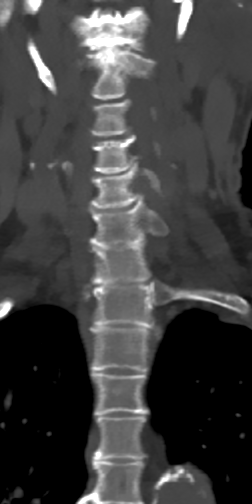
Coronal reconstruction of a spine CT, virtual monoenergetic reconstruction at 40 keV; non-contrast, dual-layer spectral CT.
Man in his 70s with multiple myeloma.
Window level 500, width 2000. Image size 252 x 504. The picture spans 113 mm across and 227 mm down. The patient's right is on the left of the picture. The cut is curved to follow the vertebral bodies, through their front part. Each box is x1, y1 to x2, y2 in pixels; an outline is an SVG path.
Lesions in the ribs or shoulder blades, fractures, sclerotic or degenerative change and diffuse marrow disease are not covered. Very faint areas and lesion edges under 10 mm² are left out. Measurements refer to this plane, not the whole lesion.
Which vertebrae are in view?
The image shows C1 to T5.
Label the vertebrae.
C1: x1=76 y1=8 x2=145 y2=49
C2: x1=88 y1=47 x2=153 y2=99
C3: x1=91 y1=101 x2=128 y2=135
C4: x1=94 y1=137 x2=133 y2=172
C5: x1=92 y1=169 x2=159 y2=208
C6: x1=90 y1=200 x2=167 y2=249
C7: x1=92 y1=243 x2=149 y2=284
T1: x1=94 y1=285 x2=152 y2=327
T2: x1=91 y1=327 x2=147 y2=370
T3: x1=92 y1=374 x2=147 y2=414
T4: x1=94 y1=417 x2=144 y2=458
T5: x1=79 y1=460 x2=143 y2=503
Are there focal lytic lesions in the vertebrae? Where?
No lytic lesion was outlined on this cut.